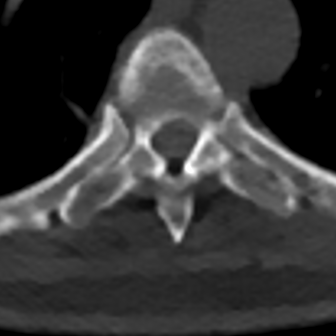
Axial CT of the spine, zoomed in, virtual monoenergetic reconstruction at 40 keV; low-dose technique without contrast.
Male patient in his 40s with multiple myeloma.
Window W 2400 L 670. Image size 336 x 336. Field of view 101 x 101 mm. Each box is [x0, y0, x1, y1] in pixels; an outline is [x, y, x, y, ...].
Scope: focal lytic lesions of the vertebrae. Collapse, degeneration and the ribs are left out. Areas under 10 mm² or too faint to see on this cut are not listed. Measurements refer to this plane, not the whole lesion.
The slice lies in the thoracic spine.
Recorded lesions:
No focal lytic lesion is marked on this image.